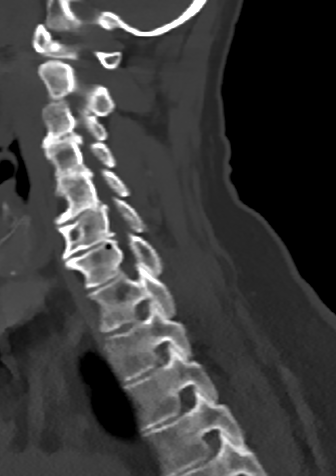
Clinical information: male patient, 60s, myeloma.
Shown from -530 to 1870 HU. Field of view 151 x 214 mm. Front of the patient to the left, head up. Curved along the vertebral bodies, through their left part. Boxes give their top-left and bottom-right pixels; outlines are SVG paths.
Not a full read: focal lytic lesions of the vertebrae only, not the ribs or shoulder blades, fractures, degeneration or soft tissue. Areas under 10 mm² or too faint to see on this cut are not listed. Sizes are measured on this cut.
Sagittal reconstruction of a spine CT, monoenergetic 40 keV image; unenhanced low-dose dual-energy scan.
Levels shown: C1 to T5.
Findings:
| Label | Size on this cut | Position |
|---|---|---|
| focal osteolytic lesion | 0.7 x 0.4 cm | x1=57 y1=150 x2=72 y2=160 |
| focal osteolytic lesion | 0.4 x 0.3 cm | x1=93 y1=252 x2=100 y2=261 |
| focal osteolytic lesion | 0.7 x 0.5 cm | x1=117 y1=287 x2=129 y2=300 |